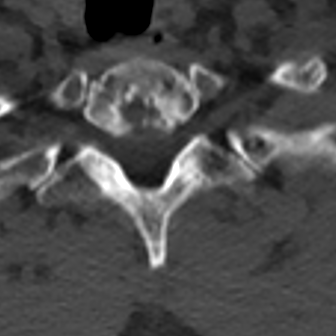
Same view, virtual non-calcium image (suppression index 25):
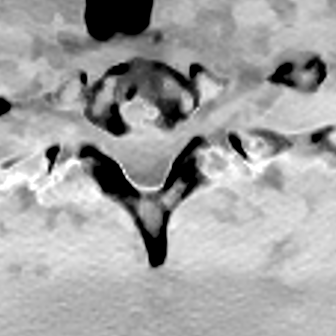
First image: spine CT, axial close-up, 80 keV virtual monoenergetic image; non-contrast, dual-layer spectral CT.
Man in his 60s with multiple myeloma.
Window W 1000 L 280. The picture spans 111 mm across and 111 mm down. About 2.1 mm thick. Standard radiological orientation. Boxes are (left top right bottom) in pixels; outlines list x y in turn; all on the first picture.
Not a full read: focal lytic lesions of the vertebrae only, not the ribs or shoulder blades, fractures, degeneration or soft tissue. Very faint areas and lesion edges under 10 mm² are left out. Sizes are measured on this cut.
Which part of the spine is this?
The slice lies in the thoracic spine.
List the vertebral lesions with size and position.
Focal lytic lesion, 8 by 4 mm, at (102 78 115 100).
Focal lytic lesion, 9 by 7 mm, at (122 99 148 121).
Focal lytic lesion, 5 by 3 mm, at (182 94 192 109).